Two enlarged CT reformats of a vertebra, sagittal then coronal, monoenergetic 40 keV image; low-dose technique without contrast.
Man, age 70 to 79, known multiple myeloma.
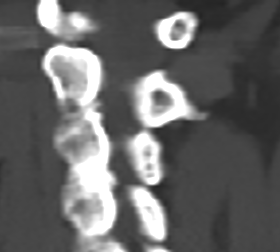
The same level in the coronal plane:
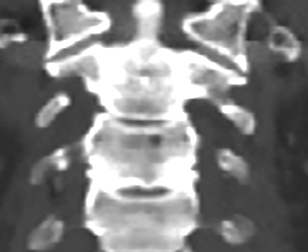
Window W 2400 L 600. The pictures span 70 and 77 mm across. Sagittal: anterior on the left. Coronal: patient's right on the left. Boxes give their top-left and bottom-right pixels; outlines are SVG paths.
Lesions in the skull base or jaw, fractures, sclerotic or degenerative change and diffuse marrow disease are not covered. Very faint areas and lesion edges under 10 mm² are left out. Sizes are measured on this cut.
Region: cervical spine.
The pictures are centered on C2. Also in view: C1, C3 and C4.
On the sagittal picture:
No lytic lesion was outlined on this cut.
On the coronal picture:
No lytic lesion is recorded on this cut.